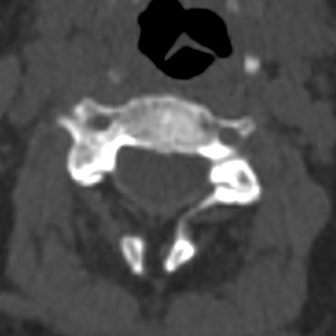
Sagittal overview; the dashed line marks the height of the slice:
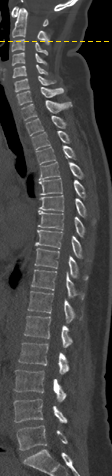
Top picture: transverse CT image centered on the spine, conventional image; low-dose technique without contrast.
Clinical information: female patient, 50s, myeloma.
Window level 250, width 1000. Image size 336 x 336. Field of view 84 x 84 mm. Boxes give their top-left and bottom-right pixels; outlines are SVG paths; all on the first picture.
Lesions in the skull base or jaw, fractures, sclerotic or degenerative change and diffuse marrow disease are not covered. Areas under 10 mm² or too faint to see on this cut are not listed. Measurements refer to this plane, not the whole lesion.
The slice cuts parts of C2 and C3.
Lesions:
No focal lytic lesion is marked on this image.